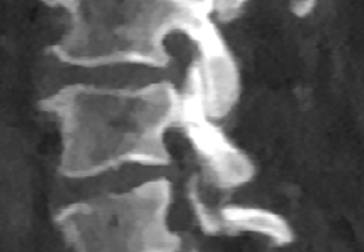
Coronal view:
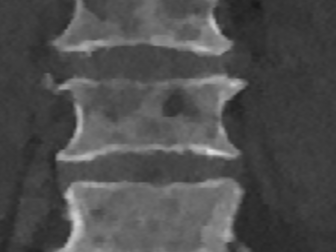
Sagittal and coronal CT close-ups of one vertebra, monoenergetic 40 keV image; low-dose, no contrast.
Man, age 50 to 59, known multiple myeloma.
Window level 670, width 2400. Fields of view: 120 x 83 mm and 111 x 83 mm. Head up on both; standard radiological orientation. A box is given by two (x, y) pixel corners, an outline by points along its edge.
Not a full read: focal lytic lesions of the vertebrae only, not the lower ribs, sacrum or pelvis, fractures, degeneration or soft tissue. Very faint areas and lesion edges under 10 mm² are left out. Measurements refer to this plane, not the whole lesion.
The pictures show the lumbar spine.
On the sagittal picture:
9 x 5 mm focal osteolytic lesion, at (110, 115)-(135, 132).
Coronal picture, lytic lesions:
Focal osteolytic lesion, partly visible, at (83, 0)-(108, 20). 13 x 10 mm focal osteolytic lesion, at (162, 88)-(200, 120). Partly visible focal osteolytic lesion, at (227, 242)-(240, 251).
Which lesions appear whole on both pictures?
The lesion at (110, 115)-(135, 132) (sagittal) is the one at (162, 88)-(200, 120) (coronal): 8 mm front to back, 13 mm side to side, 11 mm tall.